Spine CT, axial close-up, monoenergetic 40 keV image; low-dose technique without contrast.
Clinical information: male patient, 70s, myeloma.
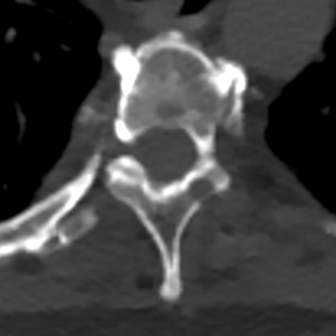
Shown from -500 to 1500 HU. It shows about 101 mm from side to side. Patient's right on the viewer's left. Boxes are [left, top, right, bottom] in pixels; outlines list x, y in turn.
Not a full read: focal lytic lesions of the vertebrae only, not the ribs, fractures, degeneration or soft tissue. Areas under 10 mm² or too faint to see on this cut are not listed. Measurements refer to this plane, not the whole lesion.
The slice lies in the thoracic spine.
Vertebra: [108, 38, 240, 297].
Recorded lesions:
8 by 5 mm focal lytic lesion, outline [161, 103, 179, 106, 182, 112, 171, 118, 161, 118, 157, 114, 157, 107]. Focal lytic lesion, 14 by 8 mm, outline [175, 51, 197, 58, 204, 68, 204, 72, 198, 75, 201, 88, 197, 92, 192, 91, 187, 83, 181, 82, 179, 72, 173, 68].
Total: two focal lytic lesions. The largest measures 14 by 8 mm.